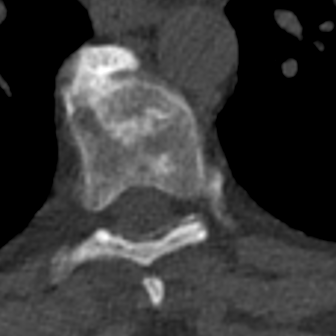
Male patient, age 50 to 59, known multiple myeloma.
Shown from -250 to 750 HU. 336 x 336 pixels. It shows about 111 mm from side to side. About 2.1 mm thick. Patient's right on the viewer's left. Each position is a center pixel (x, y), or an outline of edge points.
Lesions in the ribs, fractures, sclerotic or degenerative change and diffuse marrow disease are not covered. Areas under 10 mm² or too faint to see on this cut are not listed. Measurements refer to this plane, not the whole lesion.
Spine CT, axial close-up, 120 keV virtual monoenergetic image; low-dose, no contrast.
The slice lies in the thoracic spine.
Levels in the slice: T7, T8 and T9.
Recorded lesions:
11 mm focal lytic lesion, at center (87, 121).
In all, one focal lytic lesion on this image.